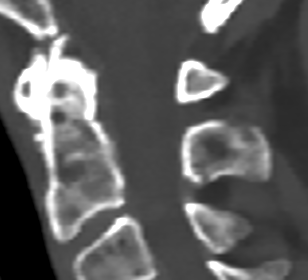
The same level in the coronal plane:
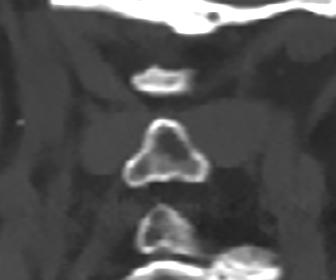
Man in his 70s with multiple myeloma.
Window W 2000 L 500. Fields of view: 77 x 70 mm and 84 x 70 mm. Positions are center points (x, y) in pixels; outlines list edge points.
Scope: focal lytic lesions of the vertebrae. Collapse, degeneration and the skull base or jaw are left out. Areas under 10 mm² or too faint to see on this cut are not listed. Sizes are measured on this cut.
Sagittal and coronal CT close-ups of one vertebra, monoenergetic 40 keV image; low-dose, no contrast.
Region: cervical spine.
Centered on C2. Also in view: C1, C3 and C4.
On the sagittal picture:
Focal lytic lesion, 0.8 x 0.7 cm, outline (60, 153) (64, 155) (65, 164) (79, 161) (84, 165) (84, 174) (80, 178) (67, 183) (59, 179).
Focal lytic lesion, 0.6 x 0.4 cm, outline (214, 137) (224, 142) (222, 157) (213, 156) (206, 148) (206, 141).
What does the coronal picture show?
Focal lytic lesion, 0.7 x 0.4 cm, outline (167, 134) (183, 147) (180, 156) (175, 157) (162, 147) (161, 139).
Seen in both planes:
Sagittal center (215, 147) matches coronal center (172, 145); AP 5 mm, transverse 6 mm, craniocaudal 6 mm.